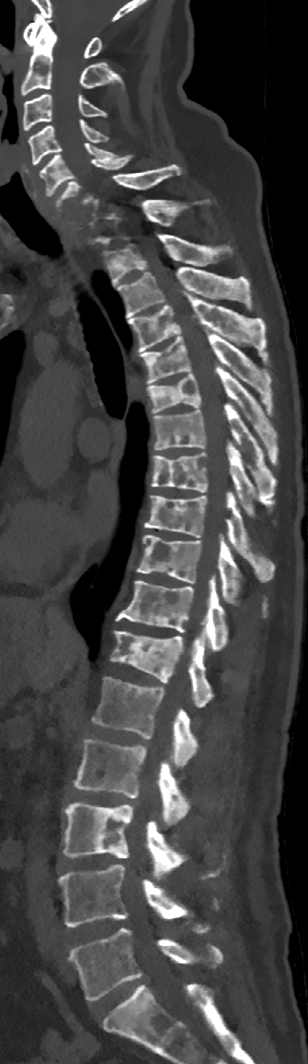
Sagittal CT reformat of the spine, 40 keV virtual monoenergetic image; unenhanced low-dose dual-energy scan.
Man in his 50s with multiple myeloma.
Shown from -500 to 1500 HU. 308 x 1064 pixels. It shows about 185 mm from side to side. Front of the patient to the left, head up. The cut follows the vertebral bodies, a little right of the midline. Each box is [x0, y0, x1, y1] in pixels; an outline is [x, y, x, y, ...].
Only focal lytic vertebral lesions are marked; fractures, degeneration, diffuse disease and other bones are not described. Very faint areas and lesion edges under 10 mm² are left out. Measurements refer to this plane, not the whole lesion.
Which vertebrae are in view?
Levels shown: C1 to L5.
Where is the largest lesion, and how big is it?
Lytic lesion, 38 x 20 mm, seen as 2 separate areas, of which the first was measured, outline [80, 190, 86, 191, 86, 195, 80, 201, 83, 205, 93, 206, 96, 210, 99, 204, 107, 204, 110, 212, 103, 218, 109, 222, 106, 225, 112, 228, 114, 236, 105, 236, 98, 232, 98, 230, 106, 226, 97, 225, 99, 218, 94, 211, 91, 213, 92, 217, 87, 225, 83, 225, 80, 221, 63, 214, 60, 207, 63, 200, 75, 196] and [112, 238, 123, 246].
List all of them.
Lytic lesion, 11 x 7 mm, at [34, 61, 47, 75].
Lytic lesion, 6 x 4 mm, at [27, 113, 34, 121].
Lytic lesion, 5 x 3 mm, at [49, 143, 55, 148].
Lytic lesion, 38 x 20 mm, seen as 2 separate areas, of which the first was measured, outline [80, 190, 86, 191, 86, 195, 80, 201, 83, 205, 93, 206, 96, 210, 99, 204, 107, 204, 110, 212, 103, 218, 109, 222, 106, 225, 112, 228, 114, 236, 105, 236, 98, 232, 98, 230, 106, 226, 97, 225, 99, 218, 94, 211, 91, 213, 92, 217, 87, 225, 83, 225, 80, 221, 63, 214, 60, 207, 63, 200, 75, 196] and [112, 238, 123, 246].
Lytic lesion, 11 x 5 mm, at [143, 280, 159, 288].
Lytic lesion, 12 x 8 mm, at [140, 324, 155, 343].
Lytic lesion, 10 x 6 mm, at [159, 315, 168, 329].
Lytic lesion, 19 x 14 mm, outline [176, 344, 179, 344, 178, 347, 167, 358, 175, 363, 180, 364, 177, 367, 177, 370, 163, 371, 161, 369, 161, 364, 157, 361, 157, 358, 160, 357, 162, 353, 171, 351, 174, 345].
Lytic lesion, 8 x 7 mm, at [183, 381, 194, 393].
Lytic lesion, 5 x 3 mm, at [169, 436, 174, 443].
Lytic lesion, 6 x 4 mm, at [180, 436, 188, 443].
Lytic lesion, 11 x 8 mm, at [242, 449, 255, 466].
Lytic lesion, 18 x 9 mm, seen as 2 separate areas, of which the first was measured, [174, 463, 193, 485] and [159, 466, 168, 484].
Lytic lesion, 8 x 6 mm, at [198, 457, 208, 466].
Lytic lesion, 15 x 6 mm, seen as 2 separate areas, of which the first was measured, [159, 509, 176, 527] and [185, 523, 190, 530].
Lytic lesion, 5 x 3 mm, at [167, 502, 173, 507].
Lytic lesion, 15 x 11 mm, at [151, 541, 169, 564].
Lytic lesion, 4 x 3 mm, at [178, 571, 183, 576].
Lytic lesion, 16 x 8 mm, seen as 3 separate areas, of which the first was measured, [140, 591, 159, 613], [162, 591, 178, 603] and [154, 605, 159, 613].
Lytic lesion, 5 x 3 mm, at [169, 620, 176, 625].
Lytic lesion, 5 x 4 mm, at [182, 621, 188, 628].
Lytic lesion, 12 x 7 mm, at [120, 636, 132, 654].
Lytic lesion, 4 x 3 mm, at [154, 666, 159, 672].
Lytic lesion, 7 x 5 mm, at [96, 770, 104, 779].
Lytic lesion, 5 x 3 mm, at [97, 748, 104, 752].
Lytic lesion, 18 x 10 mm, at [104, 819, 122, 847].